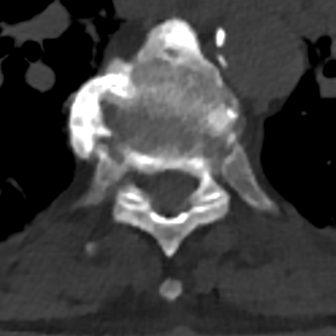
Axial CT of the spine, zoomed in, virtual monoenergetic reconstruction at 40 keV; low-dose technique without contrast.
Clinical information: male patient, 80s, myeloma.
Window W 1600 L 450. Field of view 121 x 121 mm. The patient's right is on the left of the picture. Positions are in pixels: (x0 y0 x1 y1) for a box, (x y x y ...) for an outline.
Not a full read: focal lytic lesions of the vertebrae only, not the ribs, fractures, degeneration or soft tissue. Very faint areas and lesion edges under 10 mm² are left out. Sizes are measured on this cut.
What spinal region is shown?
Thoracic spine.
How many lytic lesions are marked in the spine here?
No focal lytic lesion is marked on this image.